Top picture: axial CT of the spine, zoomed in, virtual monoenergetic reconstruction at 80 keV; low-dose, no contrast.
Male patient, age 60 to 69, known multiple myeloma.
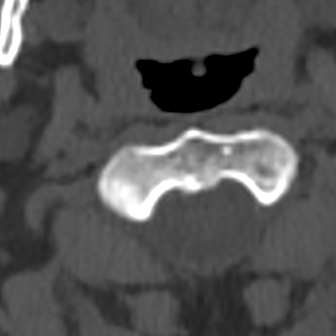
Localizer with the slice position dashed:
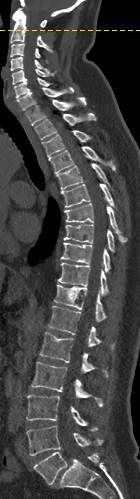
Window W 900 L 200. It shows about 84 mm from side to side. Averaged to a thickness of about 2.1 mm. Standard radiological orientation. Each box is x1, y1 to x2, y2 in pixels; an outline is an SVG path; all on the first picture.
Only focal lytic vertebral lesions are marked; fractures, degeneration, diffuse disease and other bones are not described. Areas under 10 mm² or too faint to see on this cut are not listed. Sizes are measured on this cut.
Level: C2.
Vertebra: x1=99 y1=128 x2=297 y2=220.
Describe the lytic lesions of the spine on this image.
No lytic lesion is recorded on this cut.